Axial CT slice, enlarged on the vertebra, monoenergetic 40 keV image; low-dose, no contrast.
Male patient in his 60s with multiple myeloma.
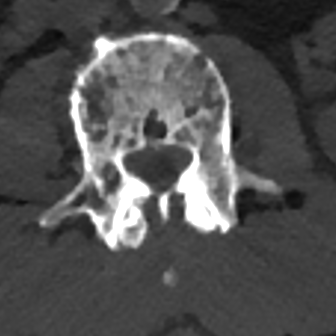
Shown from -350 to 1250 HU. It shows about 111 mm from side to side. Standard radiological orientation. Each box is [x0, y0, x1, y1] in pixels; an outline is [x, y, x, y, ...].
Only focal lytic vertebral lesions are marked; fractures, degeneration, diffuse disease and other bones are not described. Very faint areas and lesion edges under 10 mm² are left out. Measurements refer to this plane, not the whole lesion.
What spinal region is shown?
The slice lies in the lumbar spine.
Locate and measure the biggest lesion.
Focal osteolytic lesion, 17 x 9 mm, seen as 2 separate areas, of which the first was measured, outline [94, 74, 98, 75, 98, 80, 104, 90, 101, 107, 106, 112, 112, 110, 105, 123, 87, 121, 87, 101, 81, 95, 81, 90, 93, 80] and [93, 130, 106, 140].
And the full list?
Focal osteolytic lesion, 10 x 6 mm, at [72, 189, 103, 208].
Focal osteolytic lesion, 17 x 9 mm, seen as 2 separate areas, of which the first was measured, outline [94, 74, 98, 75, 98, 80, 104, 90, 101, 107, 106, 112, 112, 110, 105, 123, 87, 121, 87, 101, 81, 95, 81, 90, 93, 80] and [93, 130, 106, 140].
Focal osteolytic lesion, 9 x 5 mm, at [105, 165, 119, 191].
Focal osteolytic lesion, 10 x 8 mm, at [143, 110, 166, 138].
Focal osteolytic lesion, 7 x 4 mm, at [189, 54, 204, 71].